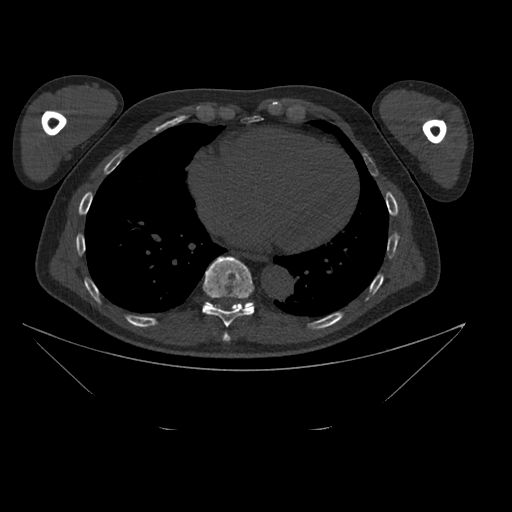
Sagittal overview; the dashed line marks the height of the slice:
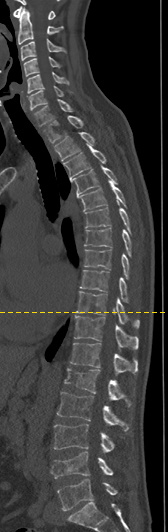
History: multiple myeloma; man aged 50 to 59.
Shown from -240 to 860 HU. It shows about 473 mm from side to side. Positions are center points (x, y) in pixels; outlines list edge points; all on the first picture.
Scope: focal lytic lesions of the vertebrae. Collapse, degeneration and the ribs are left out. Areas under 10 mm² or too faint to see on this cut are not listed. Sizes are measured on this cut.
Top picture: axial CT slice of the trunk, conventional reconstruction; unenhanced low-dose dual-energy scan.
The slice cuts parts of T9, T10 and T11.
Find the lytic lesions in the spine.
Focal osteolytic lesion, 2.0 x 1.0 cm, at center (230, 283).
In all, one focal osteolytic lesion on this image.